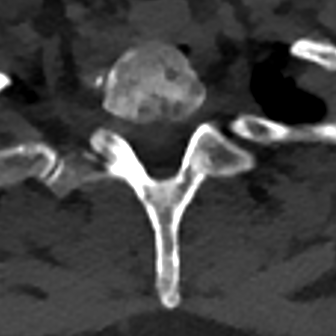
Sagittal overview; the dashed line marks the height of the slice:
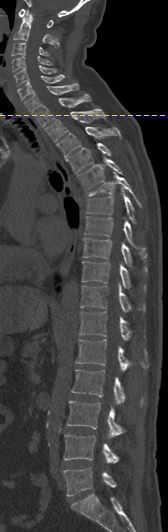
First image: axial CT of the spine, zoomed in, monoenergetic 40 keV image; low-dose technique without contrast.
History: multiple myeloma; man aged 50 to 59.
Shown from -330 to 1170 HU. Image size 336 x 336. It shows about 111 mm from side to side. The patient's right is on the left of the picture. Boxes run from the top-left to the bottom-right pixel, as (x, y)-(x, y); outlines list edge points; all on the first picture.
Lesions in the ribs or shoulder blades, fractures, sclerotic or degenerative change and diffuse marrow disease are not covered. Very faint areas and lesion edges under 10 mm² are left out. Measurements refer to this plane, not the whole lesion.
The slice cuts parts of T1 and T2.
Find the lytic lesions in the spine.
Focal lytic lesion, 0.5 x 0.3 cm, at (164, 68)-(178, 78).
In all, one focal lytic lesion on this image.